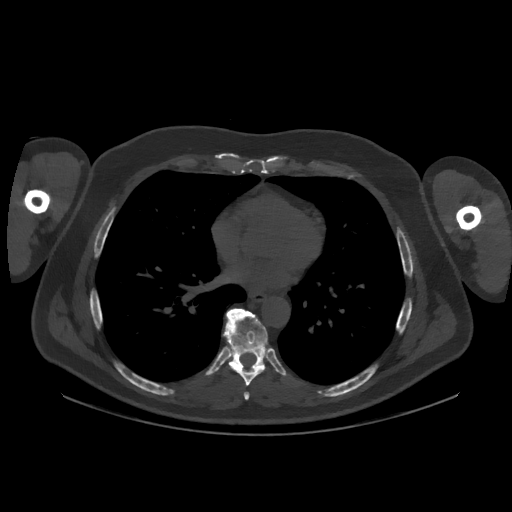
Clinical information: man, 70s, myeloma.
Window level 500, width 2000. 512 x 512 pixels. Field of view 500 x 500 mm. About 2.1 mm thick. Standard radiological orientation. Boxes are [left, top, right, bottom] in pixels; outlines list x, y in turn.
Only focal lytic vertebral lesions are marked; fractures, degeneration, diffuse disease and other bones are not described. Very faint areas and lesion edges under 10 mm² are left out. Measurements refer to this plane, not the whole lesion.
CT, axial slice, full field of view, monoenergetic 40 keV image; low-dose, no contrast.
Region: thoracic spine.
The vertebra's cross-section is at [224, 308, 267, 368].
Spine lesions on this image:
[{"label": "focal osteolytic lesion", "size": "19 x 10 mm", "location": "[240, 317, 257, 330]"}]